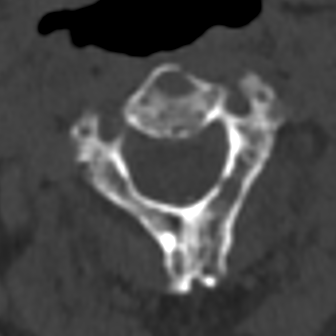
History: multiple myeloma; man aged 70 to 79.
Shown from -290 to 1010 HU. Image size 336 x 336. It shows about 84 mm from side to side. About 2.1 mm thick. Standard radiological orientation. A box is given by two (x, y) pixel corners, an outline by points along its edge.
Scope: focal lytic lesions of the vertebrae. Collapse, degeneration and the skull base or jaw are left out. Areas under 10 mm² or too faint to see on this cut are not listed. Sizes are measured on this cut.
Axial CT slice, enlarged on the vertebra, conventional image; low-dose technique without contrast.
Level: C2.
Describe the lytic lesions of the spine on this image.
- 0.9 x 0.6 cm focal osteolytic lesion, at (156, 71)-(190, 94).